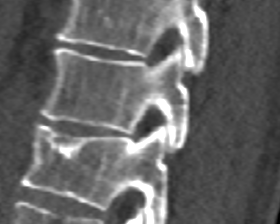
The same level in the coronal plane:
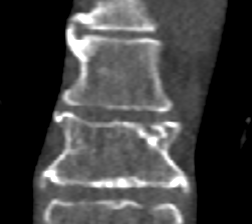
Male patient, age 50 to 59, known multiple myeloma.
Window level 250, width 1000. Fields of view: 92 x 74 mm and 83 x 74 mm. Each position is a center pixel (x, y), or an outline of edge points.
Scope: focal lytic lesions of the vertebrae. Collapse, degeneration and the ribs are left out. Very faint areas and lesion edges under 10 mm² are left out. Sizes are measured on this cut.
Sagittal and coronal CT close-ups of one vertebra, conventional reconstruction; low-dose technique without contrast.
The pictures show the thoracic spine.
Centered on T10. Neighbors in view: T9, T11 and T12.
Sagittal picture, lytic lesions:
0.7 x 0.4 cm focal osteolytic lesion, at center (66, 102).
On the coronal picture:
0.7 x 0.4 cm focal osteolytic lesion, at center (99, 138). Partly visible focal osteolytic lesion, at center (144, 215).